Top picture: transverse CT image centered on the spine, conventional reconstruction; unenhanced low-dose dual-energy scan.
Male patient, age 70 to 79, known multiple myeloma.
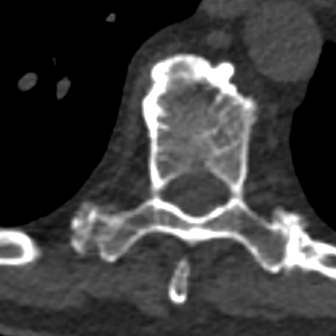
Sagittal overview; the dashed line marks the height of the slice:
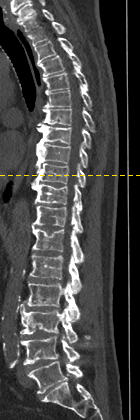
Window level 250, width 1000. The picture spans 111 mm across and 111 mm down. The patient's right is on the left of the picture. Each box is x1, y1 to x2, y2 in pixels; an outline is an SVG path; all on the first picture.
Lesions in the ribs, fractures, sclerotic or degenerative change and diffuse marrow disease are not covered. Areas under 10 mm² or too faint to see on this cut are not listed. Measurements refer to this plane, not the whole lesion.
Levels in the slice: T8 and T9.
Vertebra: x1=95 y1=54 x2=289 y2=271.
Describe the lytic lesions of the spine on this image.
14 x 7 mm osteolytic lesion, at x1=175 y1=84 x2=215 y2=104.
In all, one osteolytic lesion on this image.